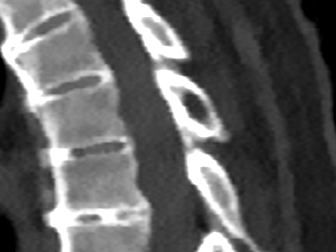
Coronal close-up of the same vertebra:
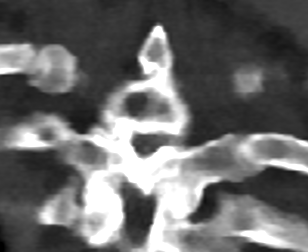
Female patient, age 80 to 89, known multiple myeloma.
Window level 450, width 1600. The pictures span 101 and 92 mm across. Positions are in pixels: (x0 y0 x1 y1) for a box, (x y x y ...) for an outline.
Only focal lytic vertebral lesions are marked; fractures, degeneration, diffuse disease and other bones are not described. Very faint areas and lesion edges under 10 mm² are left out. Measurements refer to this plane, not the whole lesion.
Spine CT, one level in sagittal and coronal reformats, virtual monoenergetic reconstruction at 40 keV; non-contrast, dual-layer spectral CT.
The pictures show the thoracic spine.
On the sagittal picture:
- Lytic lesion, 0.9 x 0.5 cm, outline (188 92 193 93 203 104 206 114 202 119 192 115 185 104 185 94).
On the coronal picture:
- Lytic lesion, 0.8 x 0.7 cm, outline (141 91 146 97 143 114 133 115 126 111 123 103 128 95).
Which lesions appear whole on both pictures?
Sagittal (185 92 206 119) matches coronal (123 91 146 115); AP 6 mm, transverse 7 mm, craniocaudal 8 mm.